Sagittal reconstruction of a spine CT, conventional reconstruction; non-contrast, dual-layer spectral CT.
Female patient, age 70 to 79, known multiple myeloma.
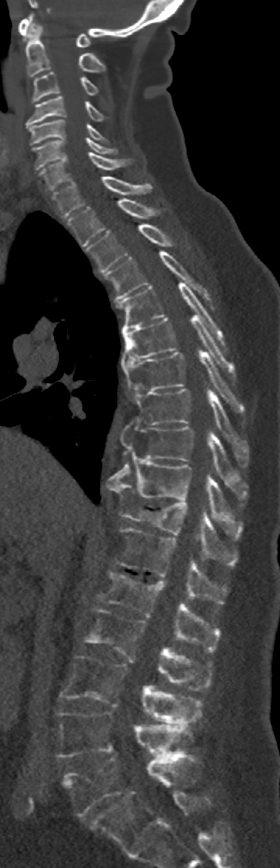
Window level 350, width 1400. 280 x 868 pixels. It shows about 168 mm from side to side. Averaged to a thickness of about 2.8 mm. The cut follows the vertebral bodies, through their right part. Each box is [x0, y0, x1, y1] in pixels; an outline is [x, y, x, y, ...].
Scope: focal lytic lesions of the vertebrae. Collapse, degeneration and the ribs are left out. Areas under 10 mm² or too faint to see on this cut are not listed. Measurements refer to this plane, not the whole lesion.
The image shows C1 to L5.
Findings:
1.1 x 0.7 cm lytic lesion, at [39, 76, 55, 89]. 1.4 x 0.8 cm lytic lesion, at [131, 307, 152, 320]. Lytic lesion, 1.4 x 0.9 cm, at [131, 369, 148, 386]. 1.7 x 1.2 cm lytic lesion, seen as 2 separate areas, of which the first was measured, outline [136, 432, 144, 434, 149, 434, 151, 432, 155, 433, 155, 435, 149, 436, 147, 440, 147, 449, 141, 455, 137, 454, 134, 447, 134, 435] and [142, 397, 153, 406]. Lytic lesion, 1.1 x 0.8 cm, at [129, 504, 146, 516]. Lytic lesion, 1.1 x 0.3 cm, at [153, 504, 170, 508].
Summary: six lytic lesions. The largest measures 1.7 x 1.2 cm.